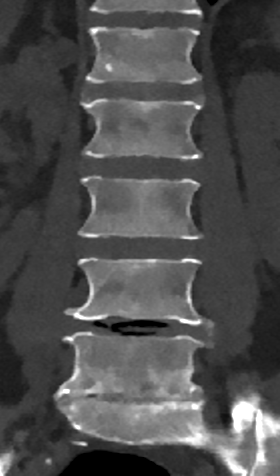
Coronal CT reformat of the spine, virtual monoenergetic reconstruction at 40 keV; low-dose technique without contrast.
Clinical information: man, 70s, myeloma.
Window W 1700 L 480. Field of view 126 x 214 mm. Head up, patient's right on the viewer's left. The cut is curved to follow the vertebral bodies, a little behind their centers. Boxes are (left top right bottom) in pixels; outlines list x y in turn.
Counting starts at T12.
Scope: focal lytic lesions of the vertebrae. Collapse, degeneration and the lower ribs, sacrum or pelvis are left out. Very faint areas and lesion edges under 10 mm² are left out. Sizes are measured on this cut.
The image shows T12 to L5.
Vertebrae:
T12: (92 0 201 14)
L1: (87 28 199 83)
L2: (83 99 200 158)
L3: (78 176 201 239)
L4: (66 258 210 323)
L5: (58 332 203 397)
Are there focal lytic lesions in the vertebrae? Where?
No lytic lesion was outlined on this cut.